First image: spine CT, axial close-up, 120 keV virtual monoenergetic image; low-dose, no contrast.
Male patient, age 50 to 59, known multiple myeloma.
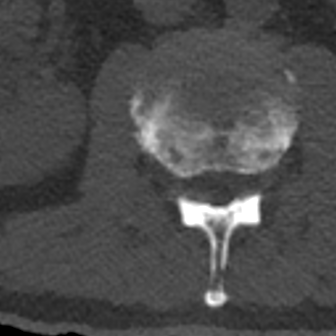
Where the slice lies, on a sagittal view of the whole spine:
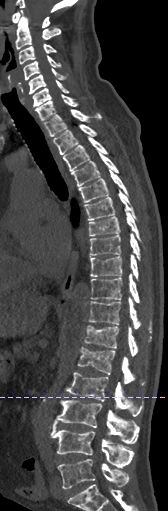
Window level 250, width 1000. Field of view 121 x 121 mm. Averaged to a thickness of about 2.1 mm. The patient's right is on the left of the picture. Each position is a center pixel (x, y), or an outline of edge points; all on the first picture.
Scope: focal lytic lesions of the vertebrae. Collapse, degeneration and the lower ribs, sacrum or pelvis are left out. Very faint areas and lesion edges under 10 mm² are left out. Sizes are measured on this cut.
This is L2.
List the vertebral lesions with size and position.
| Label | Size on this cut | Position |
|---|---|---|
| osteolytic lesion | 7 x 3 mm | center (174, 153) |
| osteolytic lesion | 11 x 8 mm | center (216, 150) |